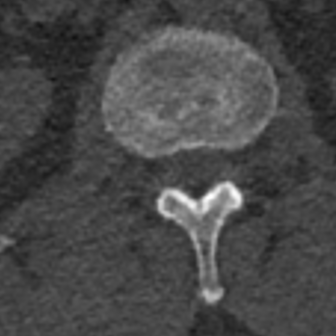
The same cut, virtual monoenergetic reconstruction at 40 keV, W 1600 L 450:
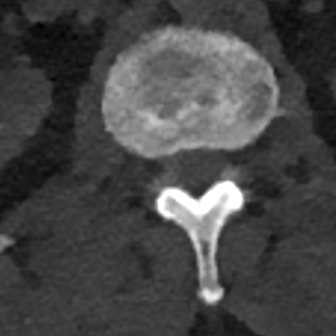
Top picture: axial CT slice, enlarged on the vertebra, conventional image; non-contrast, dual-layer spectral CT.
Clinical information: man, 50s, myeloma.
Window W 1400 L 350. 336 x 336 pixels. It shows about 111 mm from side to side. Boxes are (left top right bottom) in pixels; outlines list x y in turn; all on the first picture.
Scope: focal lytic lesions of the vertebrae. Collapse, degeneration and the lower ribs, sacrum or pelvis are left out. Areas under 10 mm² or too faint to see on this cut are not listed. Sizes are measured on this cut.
Lumbar spine.
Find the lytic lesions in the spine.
No lytic lesion is recorded on this cut.